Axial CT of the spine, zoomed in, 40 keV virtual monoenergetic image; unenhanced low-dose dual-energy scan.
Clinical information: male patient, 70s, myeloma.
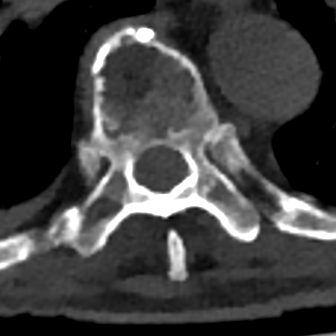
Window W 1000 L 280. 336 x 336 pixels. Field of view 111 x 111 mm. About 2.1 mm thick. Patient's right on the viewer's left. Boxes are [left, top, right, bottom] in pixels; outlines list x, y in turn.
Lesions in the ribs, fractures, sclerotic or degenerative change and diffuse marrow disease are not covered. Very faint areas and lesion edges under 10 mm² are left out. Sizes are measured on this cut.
Region: thoracic spine.
Vertebra: [70, 29, 259, 253].
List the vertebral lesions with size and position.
Focal osteolytic lesion, 24 x 18 mm, in 2 parts (size of the first), outline [125, 44, 142, 44, 158, 51, 152, 89, 142, 99, 107, 101, 103, 95, 106, 79, 100, 72, 106, 64, 107, 55] and outline [128, 112, 134, 116, 134, 119, 130, 121, 134, 131, 121, 132, 114, 138, 109, 137, 106, 131, 113, 132, 121, 118].
In all, one focal osteolytic lesion on this image.